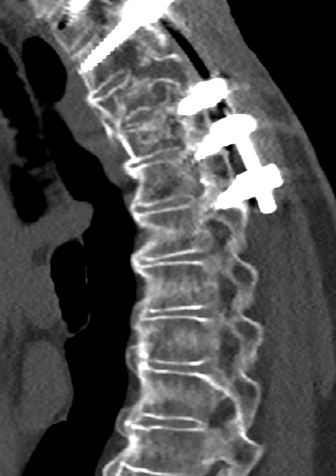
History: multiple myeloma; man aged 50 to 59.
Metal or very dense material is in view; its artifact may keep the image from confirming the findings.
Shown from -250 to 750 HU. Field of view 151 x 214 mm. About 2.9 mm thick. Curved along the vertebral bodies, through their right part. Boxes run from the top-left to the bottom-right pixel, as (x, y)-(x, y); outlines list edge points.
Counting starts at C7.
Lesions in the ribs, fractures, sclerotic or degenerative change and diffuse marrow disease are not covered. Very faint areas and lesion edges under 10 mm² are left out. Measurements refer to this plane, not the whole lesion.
Sagittal reconstruction of a spine CT, conventional reconstruction; non-contrast, dual-layer spectral CT.
Levels shown: C7 to T11.
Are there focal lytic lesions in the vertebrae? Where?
[{"label": "focal osteolytic lesion", "size": "8 x 6 mm", "location": "(64, 28)-(76, 45)"},
{"label": "focal osteolytic lesion", "size": "9 x 4 mm", "location": "(161, 178)-(178, 191)"},
{"label": "focal osteolytic lesion", "size": "7 x 3 mm", "location": "(187, 266)-(201, 272)"}]